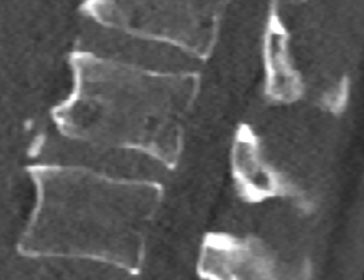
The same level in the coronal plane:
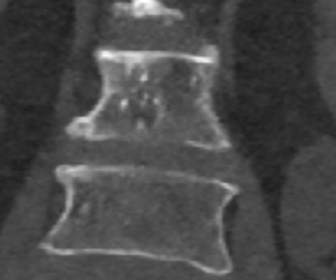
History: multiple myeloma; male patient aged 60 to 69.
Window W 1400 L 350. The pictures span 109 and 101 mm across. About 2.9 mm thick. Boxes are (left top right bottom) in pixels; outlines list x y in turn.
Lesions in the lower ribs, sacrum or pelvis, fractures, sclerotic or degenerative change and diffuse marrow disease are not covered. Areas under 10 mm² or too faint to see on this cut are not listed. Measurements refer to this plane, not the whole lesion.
Spine CT, one level in sagittal and coronal reformats, conventional image; non-contrast, dual-layer spectral CT.
Thoracic and lumbar spine.
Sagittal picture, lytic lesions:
8 mm osteolytic lesion, at (75 102 101 125).
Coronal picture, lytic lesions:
8 mm osteolytic lesion, at (130 104 153 124).
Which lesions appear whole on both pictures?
Sagittal (75 102 101 125) matches coronal (130 104 153 124); AP 8 mm, transverse 7 mm, craniocaudal 7 mm.